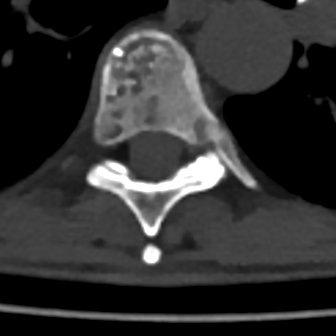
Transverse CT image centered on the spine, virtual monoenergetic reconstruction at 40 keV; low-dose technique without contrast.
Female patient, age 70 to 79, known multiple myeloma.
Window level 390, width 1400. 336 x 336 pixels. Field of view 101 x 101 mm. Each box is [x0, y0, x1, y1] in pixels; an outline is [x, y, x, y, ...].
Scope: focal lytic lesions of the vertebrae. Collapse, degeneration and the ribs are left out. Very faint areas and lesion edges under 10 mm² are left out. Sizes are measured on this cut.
The slice lies in the thoracic spine.
Levels in the slice: T7 and T8.
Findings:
5 x 3 mm osteolytic lesion, at [109, 125, 121, 138]. Osteolytic lesion, 13 x 6 mm, seen as 2 separate areas, of which the first was measured, outline [148, 54, 153, 54, 154, 60, 146, 63, 149, 70, 140, 79, 140, 91, 134, 94, 131, 87, 136, 80, 126, 77, 125, 74, 139, 70, 136, 61] and [128, 37, 151, 52]. Osteolytic lesion, 6 x 3 mm, at [194, 120, 204, 138].
Summary: three osteolytic lesions. Largest: 13 x 6 mm.